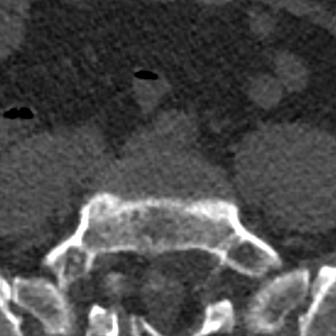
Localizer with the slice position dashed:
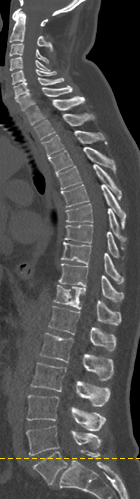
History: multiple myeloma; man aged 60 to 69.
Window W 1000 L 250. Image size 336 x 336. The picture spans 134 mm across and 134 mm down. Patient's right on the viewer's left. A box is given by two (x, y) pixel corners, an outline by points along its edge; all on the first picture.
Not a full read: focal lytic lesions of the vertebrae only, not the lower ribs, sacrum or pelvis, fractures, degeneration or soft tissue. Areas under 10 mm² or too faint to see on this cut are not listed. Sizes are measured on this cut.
Top picture: spine CT, axial close-up, standard (polyenergetic) image; unenhanced low-dose dual-energy scan.
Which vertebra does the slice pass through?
The slice passes through L5.
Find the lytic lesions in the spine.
No focal lytic lesion is marked on this image.